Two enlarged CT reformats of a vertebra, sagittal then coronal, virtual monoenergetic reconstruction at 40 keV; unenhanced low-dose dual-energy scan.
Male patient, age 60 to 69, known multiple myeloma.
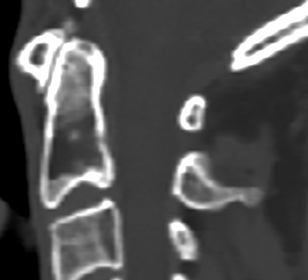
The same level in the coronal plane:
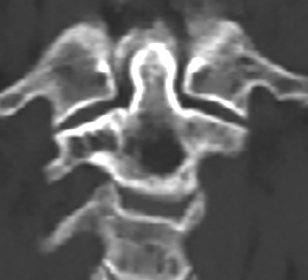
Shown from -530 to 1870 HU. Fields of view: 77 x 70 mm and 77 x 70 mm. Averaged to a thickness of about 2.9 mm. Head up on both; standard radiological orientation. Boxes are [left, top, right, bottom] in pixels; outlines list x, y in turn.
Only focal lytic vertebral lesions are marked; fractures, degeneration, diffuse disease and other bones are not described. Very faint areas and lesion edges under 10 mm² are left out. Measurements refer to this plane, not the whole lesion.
Region: cervical spine.
Centered on C2. Also in view: C1 and C3.
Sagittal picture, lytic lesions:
Lytic lesion, 19 by 12 mm, at [48, 114, 98, 179].
Lytic lesion, 12 by 4 mm, at [99, 210, 114, 256].
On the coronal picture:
Lytic lesion, 15 by 11 mm, at [126, 123, 184, 174].
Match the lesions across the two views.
The lesion at [48, 114, 98, 179] (sagittal) is the one at [126, 123, 184, 174] (coronal): 13 mm front to back, 15 mm side to side, 16 mm tall.